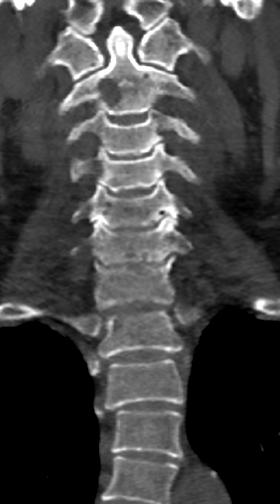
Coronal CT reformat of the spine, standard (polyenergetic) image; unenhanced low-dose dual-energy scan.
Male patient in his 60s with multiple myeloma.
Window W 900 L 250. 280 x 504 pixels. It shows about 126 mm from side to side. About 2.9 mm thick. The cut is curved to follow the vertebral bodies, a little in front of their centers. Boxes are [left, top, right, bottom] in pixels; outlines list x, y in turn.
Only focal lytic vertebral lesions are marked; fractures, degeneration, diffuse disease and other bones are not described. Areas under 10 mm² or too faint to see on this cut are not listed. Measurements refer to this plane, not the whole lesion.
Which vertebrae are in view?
Vertebrae in view: C1 to T4.
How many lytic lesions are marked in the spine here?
Two lytic lesions.
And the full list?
- Lytic lesion, 1.3 x 0.9 cm, at [98, 78, 121, 106].
- Lytic lesion, 0.5 x 0.4 cm, at [113, 319, 121, 328].